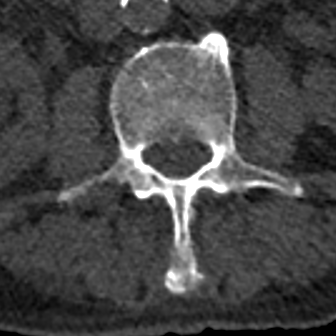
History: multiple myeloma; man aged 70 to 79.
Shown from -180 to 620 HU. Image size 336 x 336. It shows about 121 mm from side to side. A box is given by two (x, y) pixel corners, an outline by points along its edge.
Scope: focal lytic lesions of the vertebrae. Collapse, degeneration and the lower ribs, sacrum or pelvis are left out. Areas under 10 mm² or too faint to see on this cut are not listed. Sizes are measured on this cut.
Axial CT of the spine, zoomed in, conventional reconstruction; low-dose, no contrast.
Lumbar spine.
The vertebra's cross-section is at (60, 32)-(302, 292).
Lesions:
- 10 x 4 mm lytic lesion, at (117, 113)-(135, 136).